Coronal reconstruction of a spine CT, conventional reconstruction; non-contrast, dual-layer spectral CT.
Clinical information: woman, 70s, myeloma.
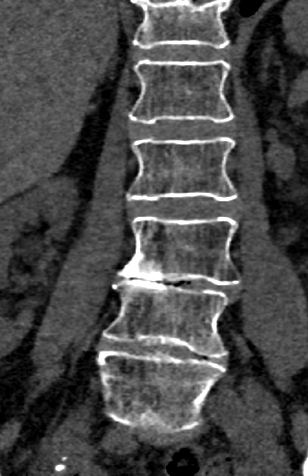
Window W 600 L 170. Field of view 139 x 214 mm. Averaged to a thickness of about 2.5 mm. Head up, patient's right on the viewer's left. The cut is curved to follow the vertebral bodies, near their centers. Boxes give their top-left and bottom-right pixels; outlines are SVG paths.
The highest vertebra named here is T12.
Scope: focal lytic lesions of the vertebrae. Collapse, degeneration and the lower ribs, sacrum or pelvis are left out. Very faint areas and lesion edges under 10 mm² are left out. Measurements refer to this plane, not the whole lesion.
Levels shown: T12 to L5.
Levels:
T12: x1=131 y1=0 x2=231 y2=48
L1: x1=129 y1=60 x2=233 y2=122
L2: x1=127 y1=138 x2=237 y2=200
L3: x1=120 y1=217 x2=237 y2=284
L4: x1=103 y1=280 x2=228 y2=356
L5: x1=98 y1=352 x2=224 y2=429
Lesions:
Focal lytic lesion, 16 x 6 mm, seen as 2 separate areas, of which the first was measured, outline M157 223L163 225L166 233V242L164 244V254L162 257L158 254V244L153 240Z and x1=138 y1=221 x2=148 y2=233. Focal lytic lesion, 6 x 5 mm, at x1=227 y1=269 x2=237 y2=280. 7 x 3 mm focal lytic lesion, at x1=145 y1=297 x2=151 y2=312. Focal lytic lesion, 5 x 3 mm, at x1=120 y1=361 x2=126 y2=371.
Summary: four focal lytic lesions. Largest: 16 x 6 mm.